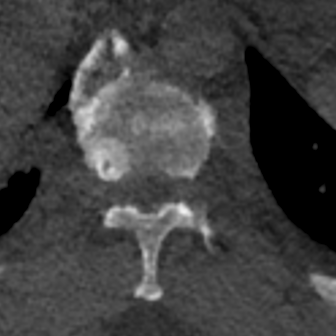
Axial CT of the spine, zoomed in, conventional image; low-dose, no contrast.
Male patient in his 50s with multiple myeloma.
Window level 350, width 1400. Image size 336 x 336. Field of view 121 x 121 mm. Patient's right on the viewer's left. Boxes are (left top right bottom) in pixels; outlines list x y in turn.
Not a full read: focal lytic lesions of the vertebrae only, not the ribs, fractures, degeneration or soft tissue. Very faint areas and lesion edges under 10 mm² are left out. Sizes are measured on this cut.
Region: thoracic spine.
Levels in the slice: T11 and T12.
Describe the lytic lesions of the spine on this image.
No lytic lesion is recorded on this cut.